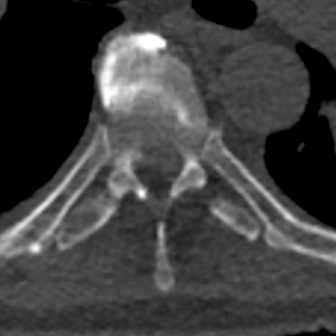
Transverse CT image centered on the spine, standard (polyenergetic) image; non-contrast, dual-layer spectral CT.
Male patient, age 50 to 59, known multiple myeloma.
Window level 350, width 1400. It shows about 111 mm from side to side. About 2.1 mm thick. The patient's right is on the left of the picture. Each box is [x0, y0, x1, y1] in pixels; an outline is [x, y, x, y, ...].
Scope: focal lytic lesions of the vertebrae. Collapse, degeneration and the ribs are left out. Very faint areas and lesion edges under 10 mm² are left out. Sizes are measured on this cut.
Thoracic spine.
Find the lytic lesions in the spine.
No focal lytic lesion is marked on this image.